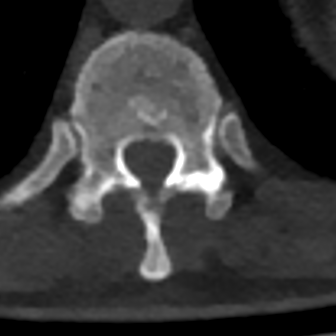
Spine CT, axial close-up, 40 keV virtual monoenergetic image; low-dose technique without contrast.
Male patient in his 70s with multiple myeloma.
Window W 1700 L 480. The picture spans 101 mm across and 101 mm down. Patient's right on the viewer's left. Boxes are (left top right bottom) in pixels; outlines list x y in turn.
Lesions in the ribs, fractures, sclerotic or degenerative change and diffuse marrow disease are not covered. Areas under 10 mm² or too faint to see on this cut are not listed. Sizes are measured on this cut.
Thoracic spine.
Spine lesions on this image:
No lytic lesion was outlined on this cut.